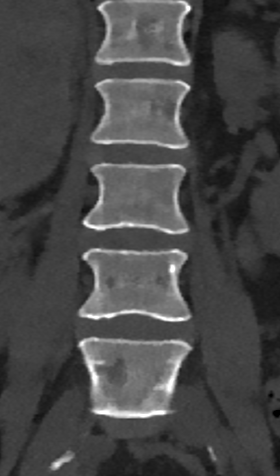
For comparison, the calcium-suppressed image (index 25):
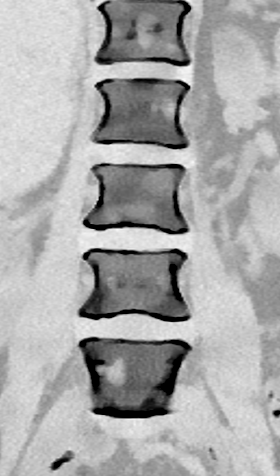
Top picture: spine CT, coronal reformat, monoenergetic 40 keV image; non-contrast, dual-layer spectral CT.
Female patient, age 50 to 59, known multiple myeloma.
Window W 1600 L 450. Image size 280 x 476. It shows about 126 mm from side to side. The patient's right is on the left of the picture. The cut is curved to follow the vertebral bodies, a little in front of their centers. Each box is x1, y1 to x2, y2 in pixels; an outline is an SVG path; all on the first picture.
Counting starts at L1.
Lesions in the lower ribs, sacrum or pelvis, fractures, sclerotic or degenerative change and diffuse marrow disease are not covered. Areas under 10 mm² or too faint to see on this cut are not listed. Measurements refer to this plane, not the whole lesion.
Levels shown: L1 to L5.
Vertebrae:
L1: x1=96 y1=0 x2=191 y2=65
L2: x1=90 y1=79 x2=189 y2=147
L3: x1=83 y1=165 x2=189 y2=231
L4: x1=79 y1=249 x2=191 y2=320
L5: x1=79 y1=337 x2=191 y2=417
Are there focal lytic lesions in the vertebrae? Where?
13 by 7 mm osteolytic lesion, at x1=136 y1=14 x2=155 y2=42.
11 by 8 mm osteolytic lesion, at x1=151 y1=99 x2=174 y2=118.
12 by 10 mm osteolytic lesion, at x1=99 y1=359 x2=122 y2=382.